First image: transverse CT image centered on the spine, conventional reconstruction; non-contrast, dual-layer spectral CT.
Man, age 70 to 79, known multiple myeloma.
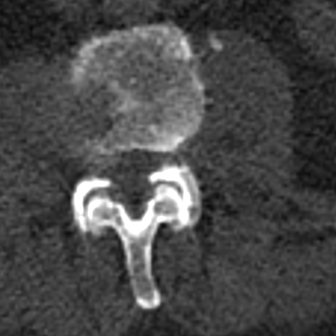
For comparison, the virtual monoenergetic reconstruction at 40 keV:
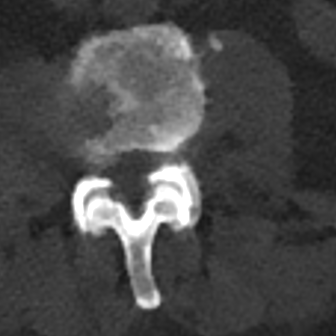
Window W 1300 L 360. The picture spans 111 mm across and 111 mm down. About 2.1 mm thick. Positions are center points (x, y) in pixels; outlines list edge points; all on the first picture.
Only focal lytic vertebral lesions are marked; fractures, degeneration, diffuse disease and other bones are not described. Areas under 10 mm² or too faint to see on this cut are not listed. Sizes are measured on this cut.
Lumbar spine.
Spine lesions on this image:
No lytic lesion was outlined on this cut.